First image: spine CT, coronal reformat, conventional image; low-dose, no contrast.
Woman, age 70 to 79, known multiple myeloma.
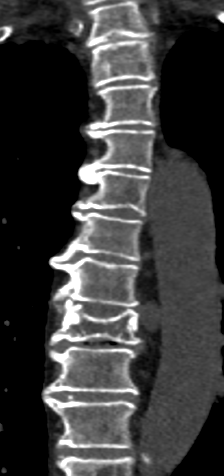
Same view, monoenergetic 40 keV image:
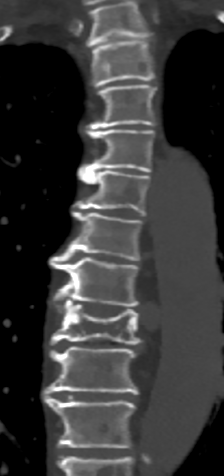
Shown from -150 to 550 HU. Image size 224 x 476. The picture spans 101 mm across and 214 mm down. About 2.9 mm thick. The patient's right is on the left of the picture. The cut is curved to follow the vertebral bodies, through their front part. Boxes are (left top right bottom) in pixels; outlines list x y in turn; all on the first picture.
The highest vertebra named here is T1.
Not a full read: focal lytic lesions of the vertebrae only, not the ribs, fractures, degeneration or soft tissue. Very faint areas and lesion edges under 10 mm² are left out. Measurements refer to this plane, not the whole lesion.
Vertebrae in view: T1 to T11.
Levels:
T1: (87 2 149 45); T2: (92 41 154 85); T3: (89 85 154 128); T4: (80 130 154 171); T5: (77 171 148 213); T6: (55 213 141 260); T7: (51 257 137 305); T8: (51 301 139 343); T9: (46 347 137 393); T10: (45 399 135 448); T11: (58 457 133 475)
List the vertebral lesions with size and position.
- Osteolytic lesion, 12 mm, outline (132 181 133 187 137 187 137 203 115 201 112 198 114 194 121 196 126 185 130 184).
- Osteolytic lesion, 21 mm, seen as 2 separate areas, of which the first was measured, (71 320 117 335) and (117 316 130 338).
- Osteolytic lesion, 6 mm, at (95 359 108 365).
- Osteolytic lesion, 4 mm, at (99 424 108 433).
- Osteolytic lesion, partly visible, seen as 2 separate areas, (97 466 113 475) and (116 466 125 475).